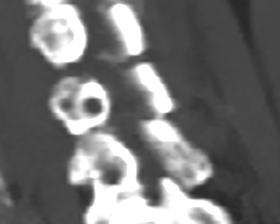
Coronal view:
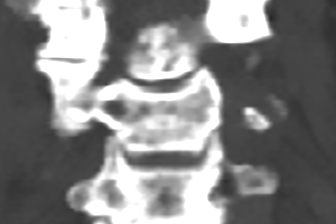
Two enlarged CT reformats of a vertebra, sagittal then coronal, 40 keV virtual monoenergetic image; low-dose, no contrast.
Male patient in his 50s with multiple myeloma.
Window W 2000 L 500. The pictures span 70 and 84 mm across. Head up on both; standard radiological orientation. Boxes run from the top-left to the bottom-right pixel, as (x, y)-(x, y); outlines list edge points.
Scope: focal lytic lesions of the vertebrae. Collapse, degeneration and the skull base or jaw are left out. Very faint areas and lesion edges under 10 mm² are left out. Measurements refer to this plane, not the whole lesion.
Cervical spine.
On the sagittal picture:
[{"label": "focal osteolytic lesion", "size": "5 by 4 mm", "location": "(83, 98)-(101, 114)"},
{"label": "focal osteolytic lesion", "size": "6 by 5 mm", "location": "outline (104, 163) (114, 165) (120, 173) (113, 184) (102, 180)"}]
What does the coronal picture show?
[{"label": "focal osteolytic lesion", "size": "6 by 4 mm", "location": "(105, 100)-(126, 116)"},
{"label": "focal osteolytic lesion", "size": "7 by 5 mm", "location": "outline (160, 194) (179, 198) (167, 214) (155, 209)"}]
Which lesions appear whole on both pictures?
The lesion at (83, 98)-(101, 114) (sagittal) is the one at (105, 100)-(126, 116) (coronal): 5 mm front to back, 5 mm side to side, 4 mm tall.